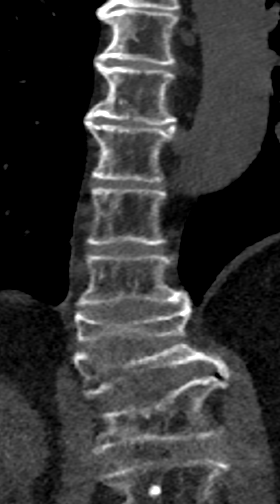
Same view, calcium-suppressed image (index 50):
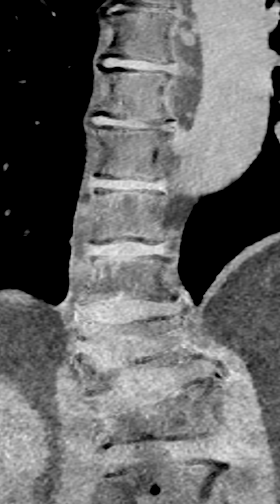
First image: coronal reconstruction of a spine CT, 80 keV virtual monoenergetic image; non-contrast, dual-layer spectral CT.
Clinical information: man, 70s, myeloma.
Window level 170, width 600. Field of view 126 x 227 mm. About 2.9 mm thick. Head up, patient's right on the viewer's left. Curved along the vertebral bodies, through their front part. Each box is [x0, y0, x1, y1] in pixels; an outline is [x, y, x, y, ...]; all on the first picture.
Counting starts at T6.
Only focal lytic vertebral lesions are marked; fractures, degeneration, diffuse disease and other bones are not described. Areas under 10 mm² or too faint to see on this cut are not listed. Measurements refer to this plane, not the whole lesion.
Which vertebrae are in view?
The image shows T6 to L3.
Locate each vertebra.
T6: [99, 0, 178, 11]
T7: [98, 10, 178, 63]
T8: [88, 64, 173, 123]
T9: [88, 123, 173, 181]
T10: [88, 189, 165, 244]
T11: [79, 254, 185, 304]
T12: [75, 300, 191, 340]
L1: [73, 344, 228, 395]
L2: [94, 377, 225, 452]
L3: [105, 460, 228, 503]
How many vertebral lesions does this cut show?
Nine osteolytic lesions.
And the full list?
Osteolytic lesion, 20 by 15 mm, at [127, 16, 162, 56].
Osteolytic lesion, 18 by 13 mm, outline [139, 77, 141, 77, 141, 79, 134, 91, 134, 98, 138, 103, 144, 98, 149, 100, 149, 107, 144, 113, 141, 113, 126, 100, 118, 98, 118, 88, 128, 78].
Osteolytic lesion, 17 by 14 mm, at [118, 137, 149, 173].
Osteolytic lesion, 8 by 4 mm, at [98, 217, 106, 235].
Osteolytic lesion, 22 by 15 mm, at [113, 194, 149, 235].
Osteolytic lesion, 10 by 6 mm, seen as 2 separate areas, of which the first was measured, [139, 272, 154, 293] and [117, 272, 127, 285].
Osteolytic lesion, 8 by 5 mm, at [82, 323, 99, 333].
Osteolytic lesion, 24 by 11 mm, at [135, 409, 188, 433].
Osteolytic lesion, partly visible, seen as 3 separate areas, [161, 469, 178, 503], [185, 467, 206, 485] and [182, 490, 193, 503].